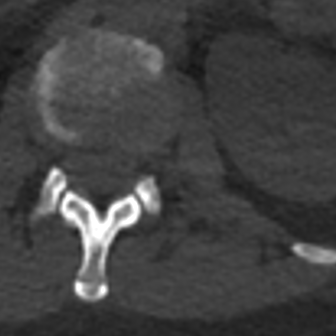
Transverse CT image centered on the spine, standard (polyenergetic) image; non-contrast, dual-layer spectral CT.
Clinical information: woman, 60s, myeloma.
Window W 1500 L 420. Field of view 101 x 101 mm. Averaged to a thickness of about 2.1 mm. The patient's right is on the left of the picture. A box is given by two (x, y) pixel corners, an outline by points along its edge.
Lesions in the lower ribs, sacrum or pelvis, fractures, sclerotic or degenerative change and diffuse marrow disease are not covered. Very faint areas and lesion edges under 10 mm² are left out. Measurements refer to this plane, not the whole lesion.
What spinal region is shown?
The slice lies in the lumbar spine.
Levels in the slice: L1 and L2.
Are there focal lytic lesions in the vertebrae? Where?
No lytic lesion was outlined on this cut.